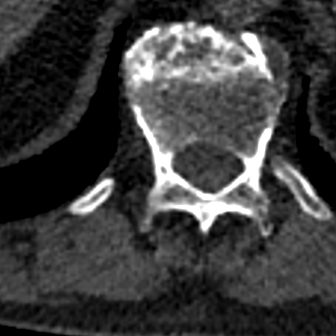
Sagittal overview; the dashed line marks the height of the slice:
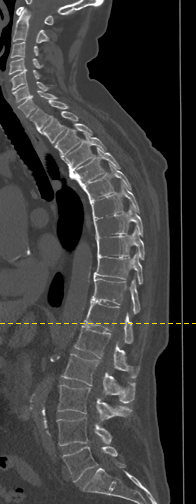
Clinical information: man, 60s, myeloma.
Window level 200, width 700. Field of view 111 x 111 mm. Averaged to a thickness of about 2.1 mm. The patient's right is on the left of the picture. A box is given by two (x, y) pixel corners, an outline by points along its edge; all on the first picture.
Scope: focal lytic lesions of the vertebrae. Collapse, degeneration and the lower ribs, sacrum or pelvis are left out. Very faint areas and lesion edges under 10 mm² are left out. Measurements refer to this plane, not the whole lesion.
First image: spine CT, axial close-up, conventional reconstruction; unenhanced low-dose dual-energy scan.
The slice cuts parts of T12 and L1.
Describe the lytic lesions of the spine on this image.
Focal osteolytic lesion, 24 mm, in 2 parts (size of the first), outline (238, 77) (244, 86) (260, 84) (264, 89) (261, 96) (266, 97) (264, 120) (258, 124) (255, 138) (248, 140) (242, 148) (225, 134) (215, 133) (214, 104) (211, 104) (211, 116) (208, 117) (209, 104) (206, 100) (209, 88) (225, 83) (230, 90) and (191, 86)-(201, 113).
Summary: one focal osteolytic lesion.